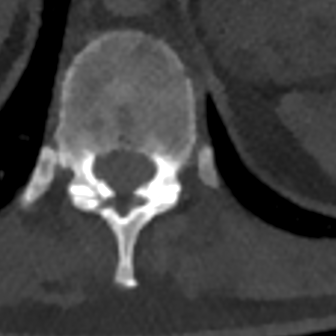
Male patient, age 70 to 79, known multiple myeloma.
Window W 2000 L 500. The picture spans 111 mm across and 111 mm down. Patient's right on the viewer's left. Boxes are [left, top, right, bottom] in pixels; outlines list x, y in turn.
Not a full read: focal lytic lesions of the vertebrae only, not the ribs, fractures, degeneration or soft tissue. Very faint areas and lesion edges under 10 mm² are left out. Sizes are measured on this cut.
Spine CT, axial close-up, monoenergetic 40 keV image; unenhanced low-dose dual-energy scan.
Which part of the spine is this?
Region: thoracic spine.
Vertebra: [56, 31, 195, 199].
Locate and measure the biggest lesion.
No focal lytic lesion is marked on this image.